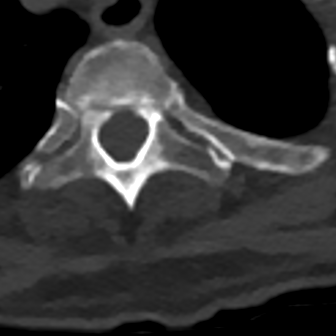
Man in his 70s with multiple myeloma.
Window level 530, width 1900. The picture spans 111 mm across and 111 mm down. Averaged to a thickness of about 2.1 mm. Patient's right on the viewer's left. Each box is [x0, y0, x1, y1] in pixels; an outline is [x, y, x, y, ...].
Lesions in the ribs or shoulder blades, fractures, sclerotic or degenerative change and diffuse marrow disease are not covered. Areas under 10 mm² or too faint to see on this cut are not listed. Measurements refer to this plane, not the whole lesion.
Axial CT of the spine, zoomed in, 40 keV virtual monoenergetic image; non-contrast, dual-layer spectral CT.
The slice lies in the thoracic spine.
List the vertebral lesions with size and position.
No lytic lesion is recorded on this cut.